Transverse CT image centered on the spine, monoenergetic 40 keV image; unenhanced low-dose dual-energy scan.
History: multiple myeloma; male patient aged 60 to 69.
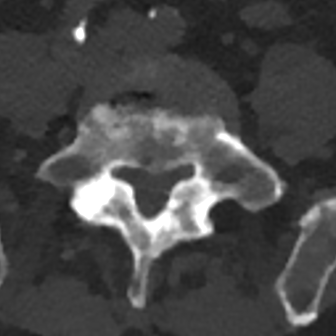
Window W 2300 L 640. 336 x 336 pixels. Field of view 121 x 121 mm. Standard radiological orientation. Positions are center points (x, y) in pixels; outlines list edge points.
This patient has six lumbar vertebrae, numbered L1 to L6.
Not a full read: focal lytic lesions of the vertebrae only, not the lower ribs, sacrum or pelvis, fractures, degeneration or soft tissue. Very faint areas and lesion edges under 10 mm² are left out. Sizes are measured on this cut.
The slice lies in the lumbar spine.
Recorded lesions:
No lytic lesion was outlined on this cut.